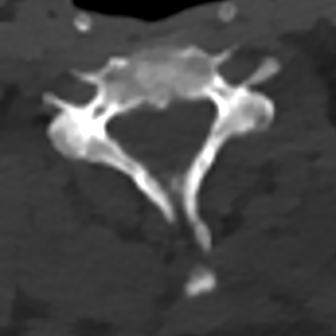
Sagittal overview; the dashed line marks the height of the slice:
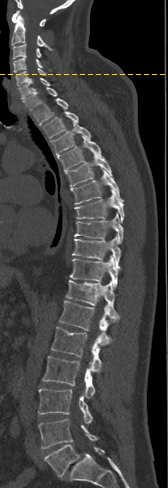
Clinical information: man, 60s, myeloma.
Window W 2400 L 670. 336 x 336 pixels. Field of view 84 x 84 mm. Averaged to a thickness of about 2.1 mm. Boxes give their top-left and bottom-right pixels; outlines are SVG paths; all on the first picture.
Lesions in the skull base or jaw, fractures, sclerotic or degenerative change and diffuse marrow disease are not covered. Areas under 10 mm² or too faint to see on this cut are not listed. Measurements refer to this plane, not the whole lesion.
First image: spine CT, axial close-up, virtual monoenergetic reconstruction at 40 keV; unenhanced low-dose dual-energy scan.
The slice passes through C5.
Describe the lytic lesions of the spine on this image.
No focal lytic lesion is marked on this image.